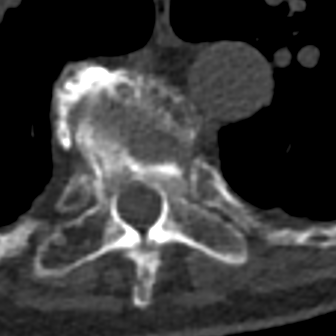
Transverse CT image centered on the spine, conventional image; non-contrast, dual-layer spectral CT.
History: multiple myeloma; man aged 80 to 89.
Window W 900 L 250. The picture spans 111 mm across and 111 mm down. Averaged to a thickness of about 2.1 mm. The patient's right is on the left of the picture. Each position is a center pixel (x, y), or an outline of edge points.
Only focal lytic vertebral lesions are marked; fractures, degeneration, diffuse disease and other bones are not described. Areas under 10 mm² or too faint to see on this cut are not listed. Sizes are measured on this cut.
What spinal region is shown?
Thoracic spine.
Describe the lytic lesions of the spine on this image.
- 0.8 x 0.4 cm focal osteolytic lesion, at center (174, 110).